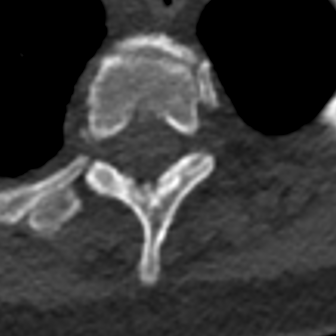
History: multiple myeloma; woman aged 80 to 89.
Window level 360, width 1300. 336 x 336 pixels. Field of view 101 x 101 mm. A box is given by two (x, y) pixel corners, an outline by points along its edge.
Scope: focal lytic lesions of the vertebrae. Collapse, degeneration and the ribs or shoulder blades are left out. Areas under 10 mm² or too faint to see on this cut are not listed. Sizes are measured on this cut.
Axial CT slice, enlarged on the vertebra, standard (polyenergetic) image; non-contrast, dual-layer spectral CT.
The slice lies in the thoracic spine.
Vertebra: (86, 57)-(212, 282).
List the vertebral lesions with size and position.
No lytic lesion is recorded on this cut.